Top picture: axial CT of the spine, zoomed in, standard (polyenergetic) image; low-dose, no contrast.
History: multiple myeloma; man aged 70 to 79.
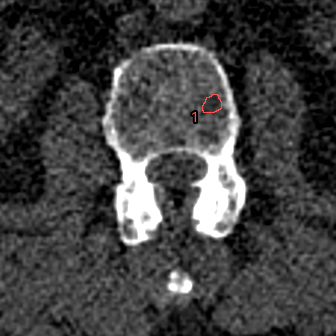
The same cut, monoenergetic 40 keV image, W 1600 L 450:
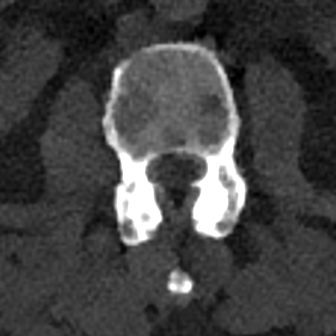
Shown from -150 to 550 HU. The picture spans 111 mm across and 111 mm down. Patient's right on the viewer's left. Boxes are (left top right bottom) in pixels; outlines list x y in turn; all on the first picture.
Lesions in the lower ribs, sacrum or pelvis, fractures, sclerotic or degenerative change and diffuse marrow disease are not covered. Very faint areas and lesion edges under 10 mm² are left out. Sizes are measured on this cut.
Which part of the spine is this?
Region: lumbar spine.
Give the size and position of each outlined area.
1. Lytic lesion, 7 by 5 mm, at (203 95 220 111).